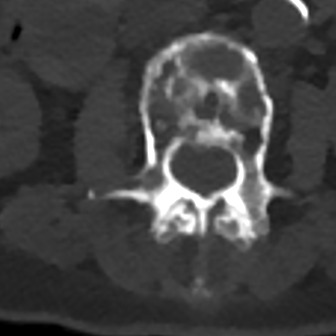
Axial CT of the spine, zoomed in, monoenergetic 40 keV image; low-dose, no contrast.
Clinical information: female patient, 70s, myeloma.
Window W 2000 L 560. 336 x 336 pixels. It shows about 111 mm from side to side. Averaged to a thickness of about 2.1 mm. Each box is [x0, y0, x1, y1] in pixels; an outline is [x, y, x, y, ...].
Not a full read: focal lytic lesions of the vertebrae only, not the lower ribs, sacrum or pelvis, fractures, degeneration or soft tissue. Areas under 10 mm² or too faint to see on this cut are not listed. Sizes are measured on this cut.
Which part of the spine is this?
The slice lies in the lumbar spine.
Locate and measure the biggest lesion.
Focal lytic lesion, 32 mm, outline [168, 60, 173, 61, 174, 69, 162, 82, 162, 91, 174, 107, 178, 131, 159, 157, 157, 139, 148, 117, 148, 106, 151, 102, 151, 91, 157, 87, 154, 79, 162, 74, 163, 64].
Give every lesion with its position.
Focal lytic lesion, 32 mm, outline [168, 60, 173, 61, 174, 69, 162, 82, 162, 91, 174, 107, 178, 131, 159, 157, 157, 139, 148, 117, 148, 106, 151, 102, 151, 91, 157, 87, 154, 79, 162, 74, 163, 64].
Focal lytic lesion, 25 mm, seen as 2 separate areas, of which the first was measured, outline [250, 78, 256, 84, 262, 111, 255, 110, 243, 118, 259, 129, 262, 141, 252, 154, 247, 154, 243, 150, 245, 138, 236, 128, 226, 127, 215, 118, 199, 118, 195, 107, 208, 93, 214, 93, 220, 104, 229, 105, 235, 110, 237, 94, 243, 82] and [189, 45, 242, 80].